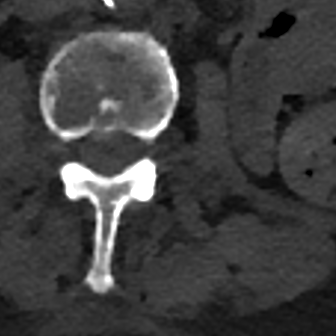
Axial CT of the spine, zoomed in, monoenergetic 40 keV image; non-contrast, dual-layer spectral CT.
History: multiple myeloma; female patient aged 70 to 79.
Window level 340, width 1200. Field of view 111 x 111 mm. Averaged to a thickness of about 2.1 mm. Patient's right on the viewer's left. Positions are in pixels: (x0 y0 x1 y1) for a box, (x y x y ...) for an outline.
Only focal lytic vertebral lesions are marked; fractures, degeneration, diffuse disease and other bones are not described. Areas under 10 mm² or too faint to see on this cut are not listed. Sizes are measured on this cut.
The slice lies in the lumbar spine.
The vertebra's cross-section is at (40 32 178 292).
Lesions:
Osteolytic lesion, 2.2 x 1.6 cm, at (55 80 113 128).